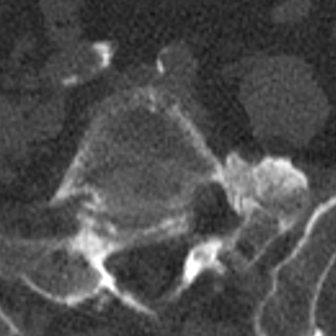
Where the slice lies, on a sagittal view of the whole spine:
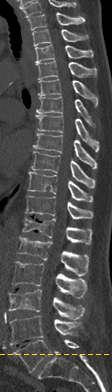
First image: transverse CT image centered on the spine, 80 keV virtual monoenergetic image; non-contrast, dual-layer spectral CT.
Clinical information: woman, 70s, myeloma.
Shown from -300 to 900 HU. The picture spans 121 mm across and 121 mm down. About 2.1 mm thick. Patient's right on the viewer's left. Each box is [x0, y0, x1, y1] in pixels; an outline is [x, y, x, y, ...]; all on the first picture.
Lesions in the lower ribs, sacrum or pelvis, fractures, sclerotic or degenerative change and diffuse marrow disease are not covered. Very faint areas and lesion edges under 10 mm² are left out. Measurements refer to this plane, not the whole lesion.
The slice passes through L5.
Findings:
Osteolytic lesion, 8 mm, at [129, 106, 148, 125].
Total: one osteolytic lesion.